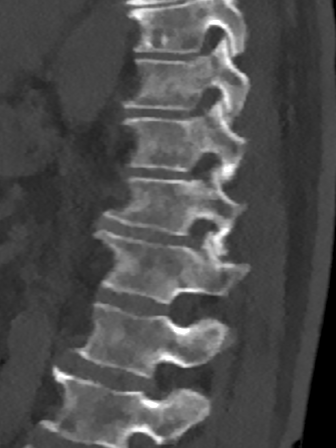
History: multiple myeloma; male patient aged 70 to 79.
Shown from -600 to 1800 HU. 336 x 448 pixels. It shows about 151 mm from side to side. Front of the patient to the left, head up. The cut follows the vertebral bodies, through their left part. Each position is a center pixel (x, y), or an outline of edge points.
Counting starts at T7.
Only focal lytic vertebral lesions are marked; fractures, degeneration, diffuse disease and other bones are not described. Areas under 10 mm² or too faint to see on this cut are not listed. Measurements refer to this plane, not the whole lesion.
Sagittal CT reformat of the spine, 40 keV virtual monoenergetic image; non-contrast, dual-layer spectral CT.
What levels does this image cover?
Levels shown: T7 to L2.
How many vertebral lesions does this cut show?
Five osteolytic lesions.
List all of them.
0.8 x 0.4 cm osteolytic lesion, at center (157, 37).
0.8 x 0.5 cm osteolytic lesion, at center (190, 42).
0.6 x 0.2 cm osteolytic lesion, at center (220, 207).
0.7 x 0.6 cm osteolytic lesion, at center (131, 327).
0.7 x 0.6 cm osteolytic lesion, at center (67, 424).